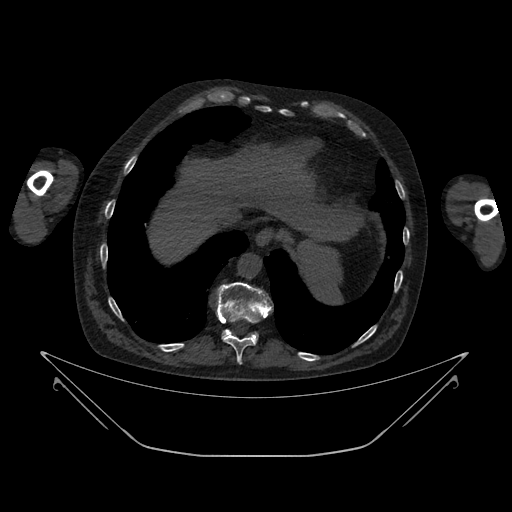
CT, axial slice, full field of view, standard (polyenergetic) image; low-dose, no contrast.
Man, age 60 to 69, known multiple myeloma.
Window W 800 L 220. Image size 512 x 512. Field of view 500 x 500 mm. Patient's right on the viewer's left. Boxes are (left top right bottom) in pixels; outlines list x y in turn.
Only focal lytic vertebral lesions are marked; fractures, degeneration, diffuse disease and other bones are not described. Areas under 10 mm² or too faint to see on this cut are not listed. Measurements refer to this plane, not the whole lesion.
Thoracic spine.
Vertebra: (217 282 271 341).
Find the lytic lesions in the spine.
Focal osteolytic lesion, 34 x 16 mm, outline (235 286 242 286 246 290 247 289 252 292 254 291 254 296 250 297 246 301 242 296 238 299 231 299 229 297 223 303 223 292 226 289 231 289); attenuation near 20 HU.
Total: one focal osteolytic lesion.